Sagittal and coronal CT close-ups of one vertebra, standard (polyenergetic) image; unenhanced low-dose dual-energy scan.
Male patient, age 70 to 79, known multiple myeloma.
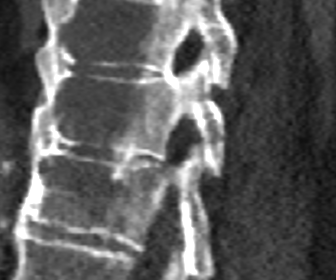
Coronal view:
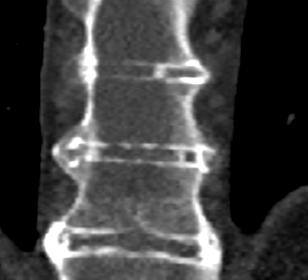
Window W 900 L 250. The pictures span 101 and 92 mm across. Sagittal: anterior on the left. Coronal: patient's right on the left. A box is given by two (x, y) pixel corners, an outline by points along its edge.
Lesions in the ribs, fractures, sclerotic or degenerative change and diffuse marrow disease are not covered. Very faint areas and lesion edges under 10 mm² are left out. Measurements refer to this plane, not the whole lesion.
The pictures show the thoracic spine.
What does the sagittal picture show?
Partly shown focal osteolytic lesion, outline (79, 0) (130, 1) (150, 7) (149, 30) (138, 44) (144, 60) (75, 58) (61, 38) (61, 27) (77, 12); mean about 40 HU.
26 by 20 mm focal osteolytic lesion, outline (73, 77) (126, 83) (132, 87) (122, 134) (108, 142) (84, 142) (58, 129) (61, 117) (55, 113) (55, 98); mean about 50 HU.
24 by 15 mm focal osteolytic lesion, outline (58, 157) (93, 162) (106, 168) (109, 179) (119, 185) (118, 196) (106, 204) (106, 212) (101, 220) (92, 219) (87, 212) (91, 206) (101, 204) (98, 198) (79, 196) (59, 184) (46, 182) (42, 170) (52, 166); mean about 50 HU.
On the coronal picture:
- Partly shown focal osteolytic lesion, outline (101, 0) (152, 0) (154, 5) (161, 6) (161, 23) (172, 39) (165, 60) (101, 58) (95, 41) (95, 19); mean about 40 HU.
- 28 by 20 mm focal osteolytic lesion, outline (105, 78) (165, 85) (172, 107) (168, 142) (111, 143) (101, 139) (101, 126) (95, 117) (95, 87); mean about 50 HU.
- 29 by 12 mm focal osteolytic lesion, outline (98, 162) (149, 164) (161, 168) (168, 179) (177, 180) (182, 190) (178, 194) (151, 194) (139, 200) (132, 196) (88, 198) (85, 193) (97, 178) (95, 165); mean about 40 HU.
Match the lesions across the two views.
The lesion at (55, 77)-(132, 142) (sagittal) is the one at (95, 78)-(172, 143) (coronal): 23 mm front to back, 23 mm side to side, 20 mm tall.
Sagittal (42, 157)-(120, 220) matches coronal (85, 162)-(182, 200); AP 24 mm, transverse 29 mm, craniocaudal 19 mm.